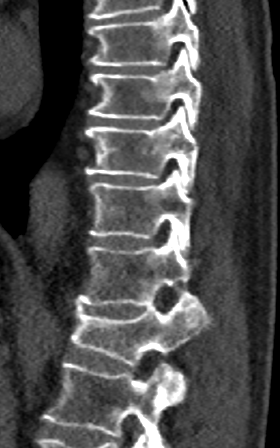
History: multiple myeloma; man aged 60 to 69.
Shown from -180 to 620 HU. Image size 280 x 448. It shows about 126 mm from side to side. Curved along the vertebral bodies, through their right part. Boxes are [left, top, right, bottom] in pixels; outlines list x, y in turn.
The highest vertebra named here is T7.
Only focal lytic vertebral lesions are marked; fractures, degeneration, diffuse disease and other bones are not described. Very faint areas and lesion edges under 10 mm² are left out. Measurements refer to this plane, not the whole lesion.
Sagittal CT reformat of the spine, conventional reconstruction; non-contrast, dual-layer spectral CT.
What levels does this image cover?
Levels shown: T7 to L3.
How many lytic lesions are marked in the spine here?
Three focal osteolytic lesions.
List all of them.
- 8 x 4 mm focal osteolytic lesion, at [162, 201, 179, 209].
- 6 x 5 mm focal osteolytic lesion, at [127, 263, 137, 275].
- 19 x 12 mm focal osteolytic lesion, at [89, 384, 128, 411].